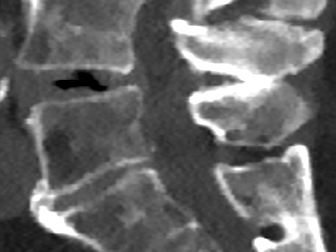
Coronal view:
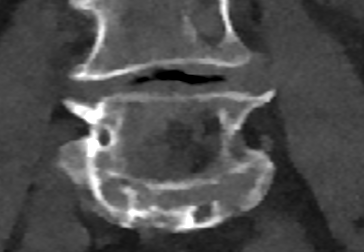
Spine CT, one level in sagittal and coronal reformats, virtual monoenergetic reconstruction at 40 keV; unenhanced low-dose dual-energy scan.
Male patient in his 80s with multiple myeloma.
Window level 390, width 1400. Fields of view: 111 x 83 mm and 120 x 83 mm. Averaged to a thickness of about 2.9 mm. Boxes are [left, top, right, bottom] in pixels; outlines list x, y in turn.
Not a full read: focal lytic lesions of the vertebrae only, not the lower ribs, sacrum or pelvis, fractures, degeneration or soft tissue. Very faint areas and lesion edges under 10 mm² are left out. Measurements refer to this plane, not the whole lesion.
Region: lumbar spine.
Centered on L5. Neighbors in view: L3 and L4.
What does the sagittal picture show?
- Focal osteolytic lesion, 10 mm, at [27, 32, 49, 62].
- Focal osteolytic lesion, 13 mm, at [42, 127, 70, 164].
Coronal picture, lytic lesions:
- Focal osteolytic lesion, partly visible, at [198, 0, 225, 47].
- Focal osteolytic lesion, 21 mm, seen as 3 separate areas, of which the first was measured, outline [170, 120, 190, 127, 192, 138, 196, 142, 203, 142, 207, 146, 216, 148, 213, 160, 206, 167, 198, 172, 191, 172, 190, 160, 185, 151, 173, 155, 166, 142, 155, 140, 163, 135, 167, 121], [199, 112, 219, 139] and [229, 135, 245, 158].